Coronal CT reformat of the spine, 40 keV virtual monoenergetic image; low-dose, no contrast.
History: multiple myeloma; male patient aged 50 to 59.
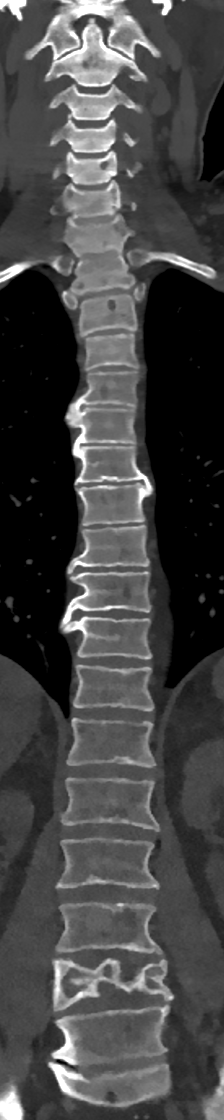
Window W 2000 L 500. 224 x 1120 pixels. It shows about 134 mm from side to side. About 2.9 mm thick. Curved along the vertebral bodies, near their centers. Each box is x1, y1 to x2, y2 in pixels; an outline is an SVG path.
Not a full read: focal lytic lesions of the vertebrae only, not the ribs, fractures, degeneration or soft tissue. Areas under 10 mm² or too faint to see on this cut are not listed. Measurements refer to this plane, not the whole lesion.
Vertebrae in view: C1 to L5.
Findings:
[{"label": "focal lytic lesion", "size": "6 x 4 mm", "location": "x1=101 y1=162 x2=108 y2=168"},
{"label": "focal lytic lesion", "size": "9 x 4 mm", "location": "x1=114 y1=224 x2=126 y2=235"},
{"label": "focal lytic lesion", "size": "7 x 5 mm", "location": "x1=107 y1=300 x2=114 y2=310"},
{"label": "focal lytic lesion", "size": "7 x 5 mm", "location": "x1=100 y1=388 x2=108 y2=398"},
{"label": "focal lytic lesion", "size": "10 x 5 mm", "location": "x1=104 y1=596 x2=119 y2=603"},
{"label": "focal lytic lesion", "size": "9 x 5 mm", "location": "x1=122 y1=585 x2=131 y2=598"},
{"label": "focal lytic lesion", "size": "12 x 7 mm", "location": "x1=122 y1=908 x2=136 y2=925"},
{"label": "focal lytic lesion", "size": "18 x 12 mm", "location": "outline M71 968L77 970L79 975L75 977L72 976L67 981L76 987H81L73 996H68L63 989L62 980Z"},
{"label": "focal lytic lesion", "size": "7 x 5 mm", "location": "x1=104 y1=965 x2=111 y2=976"},
{"label": "focal lytic lesion", "size": "8 x 5 mm", "location": "x1=146 y1=978 x2=156 y2=987"},
{"label": "focal lytic lesion", "size": "4 x 3 mm", "location": "x1=125 y1=1024 x2=130 y2=1030"}]